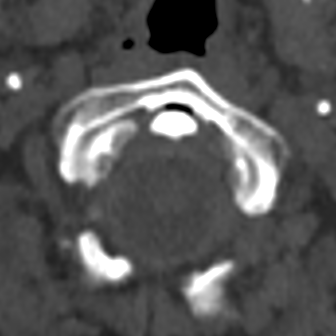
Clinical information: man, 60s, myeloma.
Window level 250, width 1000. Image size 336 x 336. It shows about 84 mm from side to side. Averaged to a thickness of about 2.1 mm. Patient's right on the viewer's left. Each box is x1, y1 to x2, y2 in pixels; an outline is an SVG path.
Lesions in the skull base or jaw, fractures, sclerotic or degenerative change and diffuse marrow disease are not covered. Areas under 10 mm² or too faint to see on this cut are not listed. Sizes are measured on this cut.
Axial CT of the spine, zoomed in, conventional reconstruction; unenhanced low-dose dual-energy scan.
Levels in the slice: C1 and C2.
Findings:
No focal lytic lesion is marked on this image.